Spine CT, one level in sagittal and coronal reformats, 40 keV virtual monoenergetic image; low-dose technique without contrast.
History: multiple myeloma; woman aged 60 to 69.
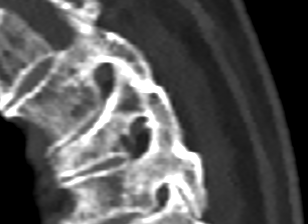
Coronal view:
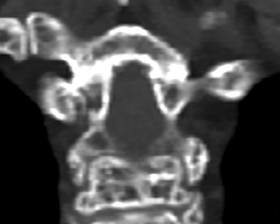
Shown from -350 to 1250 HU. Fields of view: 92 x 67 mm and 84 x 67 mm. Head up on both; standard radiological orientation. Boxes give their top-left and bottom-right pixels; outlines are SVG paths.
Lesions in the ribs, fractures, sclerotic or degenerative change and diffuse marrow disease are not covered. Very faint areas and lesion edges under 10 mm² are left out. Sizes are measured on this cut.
Region: thoracic spine.
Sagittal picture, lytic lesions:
Lytic lesion, 0.6 x 0.3 cm, at x1=5 y1=33 x2=21 y2=47. Lytic lesion, 0.7 x 0.5 cm, at x1=35 y1=87 x2=56 y2=103. 0.7 x 0.4 cm lytic lesion, at x1=120 y1=135 x2=141 y2=151. Lytic lesion, 1.0 x 0.6 cm, at x1=101 y1=176 x2=122 y2=207.
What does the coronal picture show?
Lytic lesion, 0.6 x 0.4 cm, at x1=87 y1=136 x2=106 y2=149. Lytic lesion, 0.6 x 0.3 cm, at x1=151 y1=186 x2=169 y2=197.
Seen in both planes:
Sagittal x1=120 y1=135 x2=141 y2=151 matches coronal x1=87 y1=136 x2=106 y2=149; AP 6 mm, transverse 6 mm, craniocaudal 5 mm.
Sagittal x1=101 y1=176 x2=122 y2=207 matches coronal x1=151 y1=186 x2=169 y2=197; AP 6 mm, transverse 6 mm, craniocaudal 9 mm.